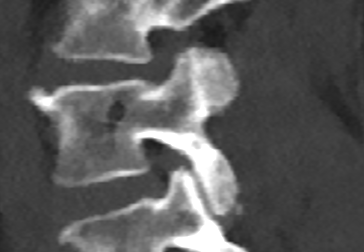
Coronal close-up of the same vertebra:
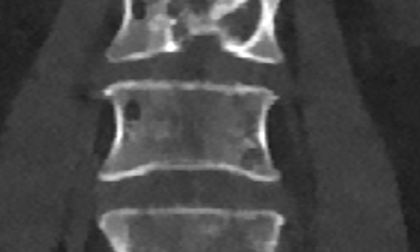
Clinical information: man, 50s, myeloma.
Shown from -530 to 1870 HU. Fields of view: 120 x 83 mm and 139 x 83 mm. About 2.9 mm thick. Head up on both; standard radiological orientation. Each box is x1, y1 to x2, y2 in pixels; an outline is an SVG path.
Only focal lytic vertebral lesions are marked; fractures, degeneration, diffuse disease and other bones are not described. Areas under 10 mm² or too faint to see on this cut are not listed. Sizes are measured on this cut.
Sagittal and coronal CT close-ups of one vertebra, 40 keV virtual monoenergetic image; low-dose technique without contrast.
Region: lumbar spine.
Centered on L4. Also in view: L3 and L5.
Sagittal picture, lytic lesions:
1.2 x 0.5 cm focal osteolytic lesion, outline M117 100L123 105V116L114 123L112 131L101 132L100 130L104 129L109 122L107 113Z.
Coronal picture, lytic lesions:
Partly visible focal osteolytic lesion, at x1=132 y1=0 x2=145 y2=18. Partly visible focal osteolytic lesion, seen as 3 separate areas, outline M250 0H258V19L254 22L255 26L249 36L242 40L239 35L232 34L228 26L219 23L225 15L245 8Z, outline M177 23H183L187 32L193 36H216L220 44L219 48L185 49L182 39L173 35V26Z and outline M173 0H205L207 5L200 10L185 5L178 14L173 15L167 9Z. Focal osteolytic lesion, 0.7 x 0.6 cm, at x1=123 y1=99 x2=140 y2=120. Focal osteolytic lesion, 1.0 x 0.7 cm, outline M257 145H260L264 152L265 165L254 164L251 167H242L240 161L245 152Z.
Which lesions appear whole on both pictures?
The lesion at x1=100 y1=100 x2=123 y2=132 (sagittal) is the one at x1=123 y1=99 x2=140 y2=120 (coronal): 8 mm front to back, 6 mm side to side, 11 mm tall.